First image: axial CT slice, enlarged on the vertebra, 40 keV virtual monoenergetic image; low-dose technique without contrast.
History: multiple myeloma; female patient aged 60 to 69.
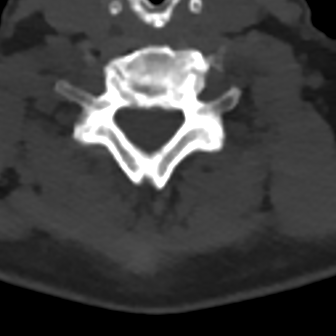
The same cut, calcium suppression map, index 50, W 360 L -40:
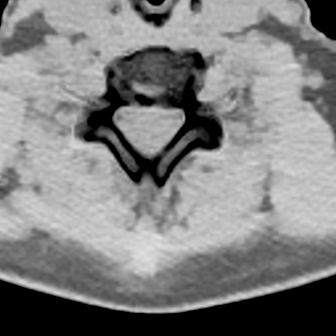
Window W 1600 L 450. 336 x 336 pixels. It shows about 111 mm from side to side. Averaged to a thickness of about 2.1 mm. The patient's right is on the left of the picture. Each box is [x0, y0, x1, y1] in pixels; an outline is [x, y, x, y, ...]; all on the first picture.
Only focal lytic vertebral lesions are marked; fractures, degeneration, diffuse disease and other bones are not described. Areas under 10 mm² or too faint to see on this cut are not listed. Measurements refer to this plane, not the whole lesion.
Region: cervical spine.
Levels in the slice: C6 and C7.
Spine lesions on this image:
No lytic lesion was outlined on this cut.